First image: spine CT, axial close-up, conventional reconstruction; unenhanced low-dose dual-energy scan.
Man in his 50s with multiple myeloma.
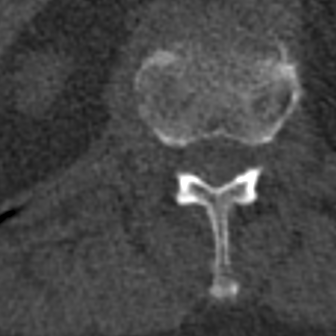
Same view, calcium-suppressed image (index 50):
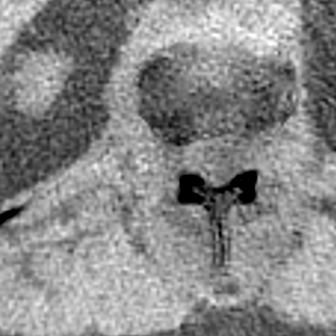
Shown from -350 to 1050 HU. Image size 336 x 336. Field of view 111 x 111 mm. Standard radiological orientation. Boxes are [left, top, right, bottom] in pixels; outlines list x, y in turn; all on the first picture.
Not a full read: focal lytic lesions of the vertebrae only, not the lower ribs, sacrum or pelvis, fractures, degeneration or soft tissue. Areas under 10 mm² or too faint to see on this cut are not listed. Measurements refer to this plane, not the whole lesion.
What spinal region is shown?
Region: lumbar spine.
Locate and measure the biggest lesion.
- 6 x 4 mm focal lytic lesion, at [278, 96, 289, 111].